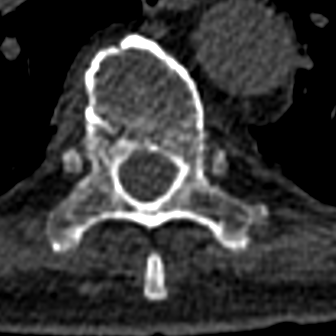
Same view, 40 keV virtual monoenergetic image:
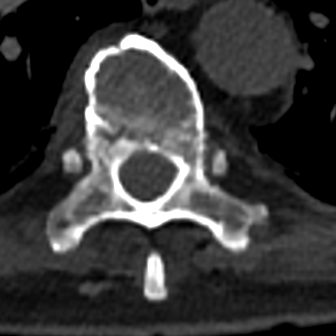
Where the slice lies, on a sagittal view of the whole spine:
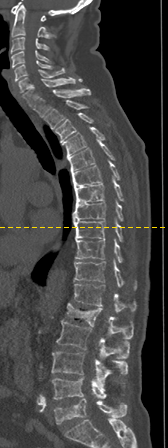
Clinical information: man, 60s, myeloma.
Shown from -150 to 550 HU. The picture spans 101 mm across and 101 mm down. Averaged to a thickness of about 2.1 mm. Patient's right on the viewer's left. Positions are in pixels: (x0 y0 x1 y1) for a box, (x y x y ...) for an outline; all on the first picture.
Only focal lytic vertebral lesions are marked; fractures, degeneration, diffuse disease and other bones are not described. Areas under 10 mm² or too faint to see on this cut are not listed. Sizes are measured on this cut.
Top picture: transverse CT image centered on the spine, conventional reconstruction; low-dose, no contrast.
The slice cuts parts of T8 and T9.
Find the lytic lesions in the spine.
| Label | Size on this cut | Position |
|---|---|---|
| focal osteolytic lesion | 30 x 20 mm | outline (130 49 150 53 169 78 179 77 186 94 185 119 174 119 169 105 163 109 163 118 159 112 155 115 152 107 145 108 143 102 140 112 123 115 120 107 96 99 100 65 109 56 123 57) |